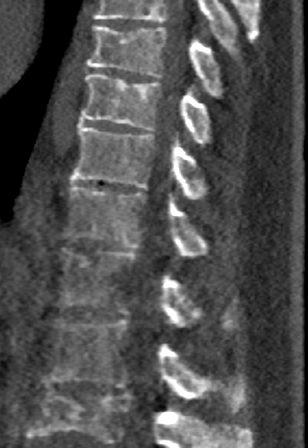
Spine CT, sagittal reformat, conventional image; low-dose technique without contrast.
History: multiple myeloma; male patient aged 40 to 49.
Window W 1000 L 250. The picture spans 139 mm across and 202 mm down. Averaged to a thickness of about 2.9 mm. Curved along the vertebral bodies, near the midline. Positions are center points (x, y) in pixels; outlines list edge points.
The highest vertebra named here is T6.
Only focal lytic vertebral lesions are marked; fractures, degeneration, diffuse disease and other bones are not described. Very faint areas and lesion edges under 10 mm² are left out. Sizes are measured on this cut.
Levels shown: T6 to L2.
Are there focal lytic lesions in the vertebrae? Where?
6 mm osteolytic lesion, at center (106, 53). 8 mm osteolytic lesion, at center (98, 108). 6 mm osteolytic lesion, at center (104, 88). 8 mm osteolytic lesion, at center (83, 226). 7 mm osteolytic lesion, at center (61, 358).
In all, five osteolytic lesions on this image.